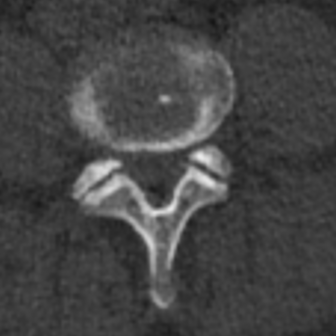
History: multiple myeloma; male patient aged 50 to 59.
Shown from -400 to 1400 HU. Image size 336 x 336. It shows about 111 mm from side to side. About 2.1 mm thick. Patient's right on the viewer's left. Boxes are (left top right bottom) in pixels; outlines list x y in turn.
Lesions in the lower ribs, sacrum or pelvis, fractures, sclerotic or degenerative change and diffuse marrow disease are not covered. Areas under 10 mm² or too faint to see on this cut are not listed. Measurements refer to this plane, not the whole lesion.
Axial CT of the spine, zoomed in, conventional reconstruction; unenhanced low-dose dual-energy scan.
The slice lies in the lumbar spine.
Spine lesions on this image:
No focal lytic lesion is marked on this image.